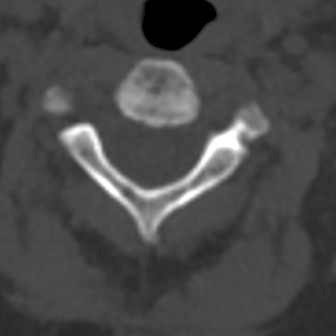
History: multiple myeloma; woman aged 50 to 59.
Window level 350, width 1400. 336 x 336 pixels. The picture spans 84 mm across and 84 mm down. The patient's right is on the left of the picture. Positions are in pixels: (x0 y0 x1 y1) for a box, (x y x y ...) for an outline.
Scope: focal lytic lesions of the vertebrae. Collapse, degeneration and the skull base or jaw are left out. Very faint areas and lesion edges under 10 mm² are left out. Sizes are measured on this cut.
Transverse CT image centered on the spine, conventional image; low-dose technique without contrast.
The slice passes through C2.
The vertebra's cross-section is at (43 57 270 240).
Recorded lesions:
No lytic lesion was outlined on this cut.